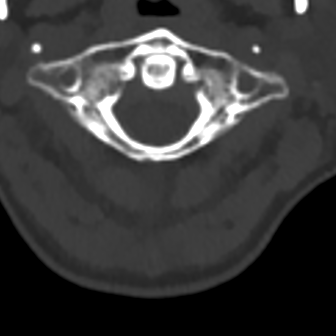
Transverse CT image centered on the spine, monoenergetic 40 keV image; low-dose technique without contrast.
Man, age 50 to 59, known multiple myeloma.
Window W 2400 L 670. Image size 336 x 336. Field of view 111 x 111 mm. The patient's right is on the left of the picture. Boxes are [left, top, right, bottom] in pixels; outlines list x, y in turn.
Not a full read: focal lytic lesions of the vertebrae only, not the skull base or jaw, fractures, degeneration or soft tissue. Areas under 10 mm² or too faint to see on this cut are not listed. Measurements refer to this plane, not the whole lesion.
Levels in the slice: C1 and C2.
C1 lies at [26, 28, 288, 160].
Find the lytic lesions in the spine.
No focal lytic lesion is marked on this image.